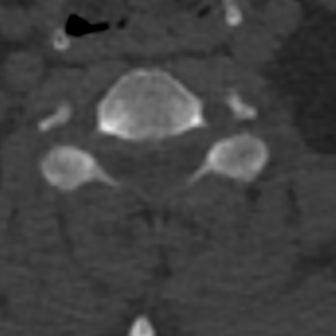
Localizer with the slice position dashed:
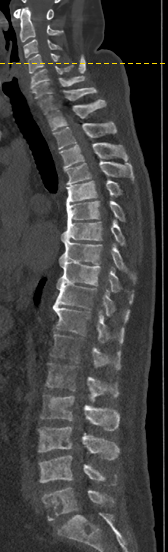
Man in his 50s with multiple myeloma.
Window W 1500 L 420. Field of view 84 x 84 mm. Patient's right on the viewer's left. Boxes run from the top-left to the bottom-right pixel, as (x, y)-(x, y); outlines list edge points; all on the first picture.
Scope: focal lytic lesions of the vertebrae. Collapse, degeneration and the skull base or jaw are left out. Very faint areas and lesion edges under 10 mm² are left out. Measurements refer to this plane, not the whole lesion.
Top picture: spine CT, axial close-up, conventional reconstruction; unenhanced low-dose dual-energy scan.
The slice passes through C4.
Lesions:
No lytic lesion is recorded on this cut.